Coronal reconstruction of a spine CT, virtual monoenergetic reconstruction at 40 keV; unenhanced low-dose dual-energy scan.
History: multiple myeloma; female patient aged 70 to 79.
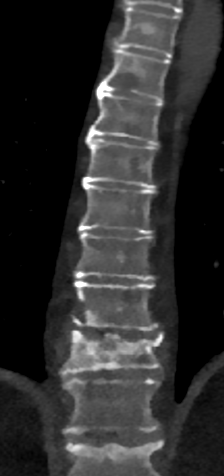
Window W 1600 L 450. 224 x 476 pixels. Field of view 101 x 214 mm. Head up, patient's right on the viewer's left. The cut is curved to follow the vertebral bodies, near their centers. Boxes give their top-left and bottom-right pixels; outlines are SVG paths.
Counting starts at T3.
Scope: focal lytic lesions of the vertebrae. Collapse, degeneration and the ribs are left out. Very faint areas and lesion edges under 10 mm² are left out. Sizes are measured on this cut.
The image shows T3 to L1.
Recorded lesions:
Lytic lesion, 13 mm, at x1=109 y1=73 x2=138 y2=90.
Lytic lesion, 6 mm, at x1=130 y1=157 x2=138 y2=170.
Lytic lesion, 11 mm, at x1=71 y1=302 x2=86 y2=324.
Lytic lesion, 5 mm, at x1=123 y1=291 x2=132 y2=300.
Lytic lesion, 9 mm, at x1=84 y1=335 x2=103 y2=337.
Lytic lesion, 6 mm, at x1=136 y1=356 x2=148 y2=362.